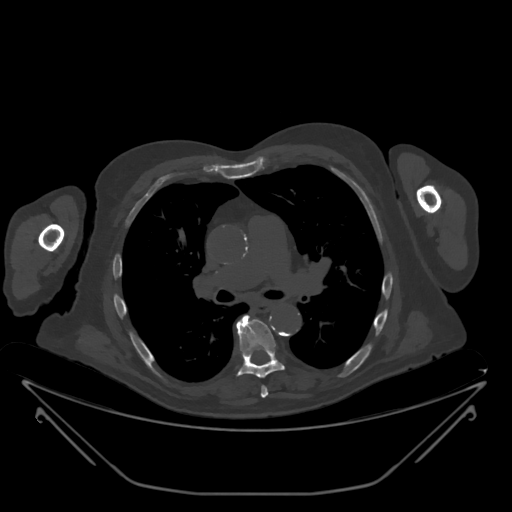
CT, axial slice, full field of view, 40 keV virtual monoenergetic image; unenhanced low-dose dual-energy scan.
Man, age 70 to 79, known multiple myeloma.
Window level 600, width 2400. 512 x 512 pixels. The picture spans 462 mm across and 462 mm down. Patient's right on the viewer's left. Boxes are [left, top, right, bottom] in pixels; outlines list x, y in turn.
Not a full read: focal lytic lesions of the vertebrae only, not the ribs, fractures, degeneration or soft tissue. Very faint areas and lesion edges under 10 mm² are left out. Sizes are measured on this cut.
Region: thoracic spine.
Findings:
No lytic lesion was outlined on this cut.